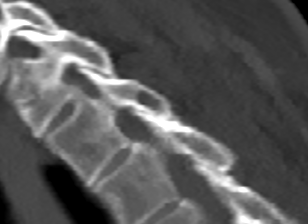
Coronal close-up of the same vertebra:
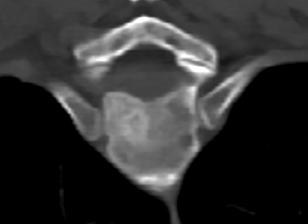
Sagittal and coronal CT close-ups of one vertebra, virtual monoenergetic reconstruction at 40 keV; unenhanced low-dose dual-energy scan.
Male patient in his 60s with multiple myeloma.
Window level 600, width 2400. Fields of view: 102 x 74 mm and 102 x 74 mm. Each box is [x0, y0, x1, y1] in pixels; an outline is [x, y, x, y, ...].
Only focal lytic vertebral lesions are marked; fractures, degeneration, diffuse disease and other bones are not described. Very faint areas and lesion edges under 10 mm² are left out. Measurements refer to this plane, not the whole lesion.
Cervical and thoracic spine.
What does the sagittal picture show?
[{"label": "osteolytic lesion", "size": "18 by 14 mm", "location": "outline [84, 101, 94, 110, 90, 117, 90, 124, 76, 136, 96, 150, 88, 155, 79, 151, 82, 146, 81, 142, 57, 142, 55, 140, 56, 134, 65, 132, 68, 127, 76, 123, 82, 112]"},
{"label": "osteolytic lesion", "size": "4 by 4 mm", "location": "[138, 92, 149, 103]"}]
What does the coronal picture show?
[{"label": "osteolytic lesion", "size": "10 by 6 mm", "location": "in 2 parts (size of the first), [167, 94, 193, 120] and [180, 133, 191, 147]"}]